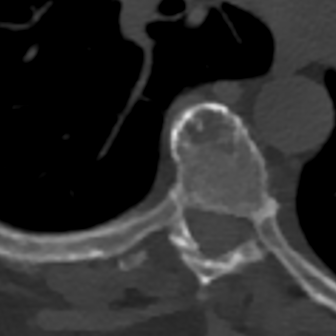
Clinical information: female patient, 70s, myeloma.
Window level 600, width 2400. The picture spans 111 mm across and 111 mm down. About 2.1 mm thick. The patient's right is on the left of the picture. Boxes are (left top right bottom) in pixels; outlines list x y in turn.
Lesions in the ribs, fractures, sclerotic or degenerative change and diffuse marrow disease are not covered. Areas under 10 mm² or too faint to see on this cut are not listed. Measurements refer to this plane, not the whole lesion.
Transverse CT image centered on the spine, 40 keV virtual monoenergetic image; unenhanced low-dose dual-energy scan.
Thoracic spine.
Levels in the slice: T7 and T8.
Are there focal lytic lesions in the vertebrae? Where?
- 14 x 10 mm lytic lesion, in 2 parts (size of the first), (185 112 228 142) and (219 142 232 153).